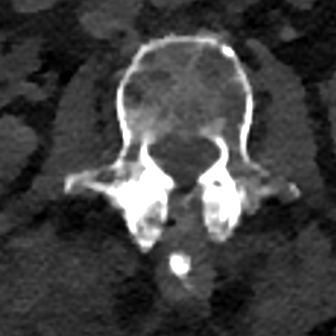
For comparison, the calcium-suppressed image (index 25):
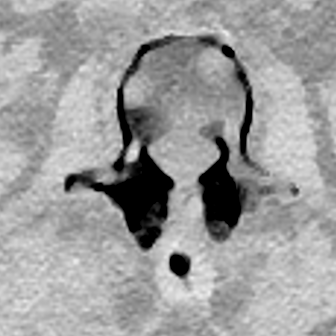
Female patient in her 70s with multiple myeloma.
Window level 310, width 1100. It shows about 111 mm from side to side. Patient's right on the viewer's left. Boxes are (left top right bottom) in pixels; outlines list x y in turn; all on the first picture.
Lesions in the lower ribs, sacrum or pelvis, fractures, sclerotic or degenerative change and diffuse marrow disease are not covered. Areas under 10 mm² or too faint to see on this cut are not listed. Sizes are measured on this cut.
First image: axial CT of the spine, zoomed in, 40 keV virtual monoenergetic image; non-contrast, dual-layer spectral CT.
Region: lumbar spine.
Vertebra: (65 36 298 233).
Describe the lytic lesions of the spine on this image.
Focal osteolytic lesion, 0.7 x 0.5 cm, at (123 83 143 101). Focal osteolytic lesion, 1.1 x 0.8 cm, at (198 51 231 76).
Total: two focal osteolytic lesions. The largest measures 1.1 x 0.8 cm.